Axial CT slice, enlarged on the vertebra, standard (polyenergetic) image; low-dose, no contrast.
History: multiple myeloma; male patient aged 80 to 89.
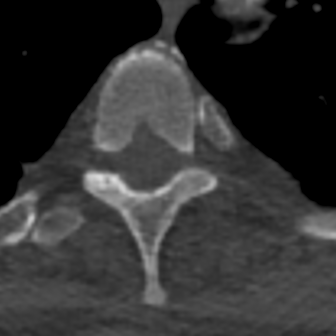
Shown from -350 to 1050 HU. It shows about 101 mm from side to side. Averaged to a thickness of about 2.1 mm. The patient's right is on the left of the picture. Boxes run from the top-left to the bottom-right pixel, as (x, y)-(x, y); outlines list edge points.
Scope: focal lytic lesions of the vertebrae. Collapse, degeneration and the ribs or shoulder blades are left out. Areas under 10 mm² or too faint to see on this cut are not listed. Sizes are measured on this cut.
Region: thoracic spine.
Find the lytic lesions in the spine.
No lytic lesion is recorded on this cut.